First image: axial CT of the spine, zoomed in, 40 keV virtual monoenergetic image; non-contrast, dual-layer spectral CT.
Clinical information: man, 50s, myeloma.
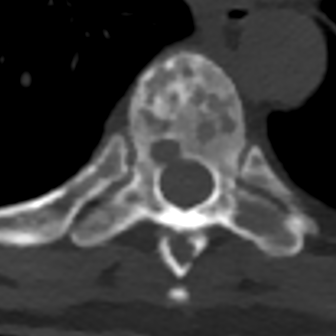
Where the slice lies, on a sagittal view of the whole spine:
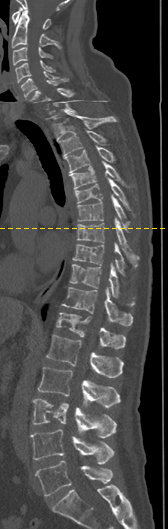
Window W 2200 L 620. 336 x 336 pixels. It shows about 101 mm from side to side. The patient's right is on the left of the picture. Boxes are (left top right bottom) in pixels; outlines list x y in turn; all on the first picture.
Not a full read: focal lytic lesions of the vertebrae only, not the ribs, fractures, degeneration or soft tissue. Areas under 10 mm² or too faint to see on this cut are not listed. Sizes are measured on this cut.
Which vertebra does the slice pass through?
The slice cuts parts of T7 and T8.
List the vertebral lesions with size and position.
- Focal osteolytic lesion, 9 x 6 mm, at (170 234 192 262).
- Focal osteolytic lesion, 9 x 4 mm, at (144 111 169 131).
- Focal osteolytic lesion, 10 x 3 mm, at (149 74 168 102).
- Focal osteolytic lesion, 10 x 8 mm, at (150 139 179 164).
- Focal osteolytic lesion, 8 x 5 mm, seen as 2 separate areas, of which the first was measured, (196 90 220 109) and (220 116 234 132).
- Focal osteolytic lesion, 7 x 5 mm, at (196 120 215 141).